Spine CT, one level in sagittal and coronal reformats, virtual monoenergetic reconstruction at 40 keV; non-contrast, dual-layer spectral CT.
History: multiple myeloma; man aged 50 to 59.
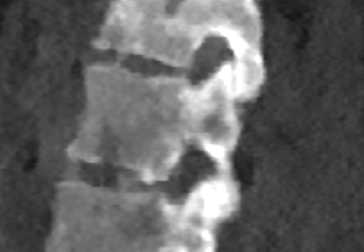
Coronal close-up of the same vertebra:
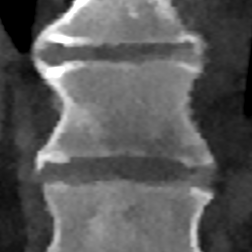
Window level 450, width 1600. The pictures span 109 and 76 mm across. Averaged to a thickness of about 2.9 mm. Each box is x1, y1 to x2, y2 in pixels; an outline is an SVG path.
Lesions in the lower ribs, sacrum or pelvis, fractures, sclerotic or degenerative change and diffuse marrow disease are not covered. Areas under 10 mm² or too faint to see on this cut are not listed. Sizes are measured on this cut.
Region: thoracic and lumbar spine.
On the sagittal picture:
Osteolytic lesion, partly visible, at x1=165 y1=0 x2=182 y2=14.
Osteolytic lesion, 11 by 7 mm, at x1=95 y1=127 x2=118 y2=162.
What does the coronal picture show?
- Osteolytic lesion, 28 by 8 mm, outline M170 128H173V136L184 148L189 145L193 147L191 154H147L142 148H136L131 154H114L100 139L132 138L135 135L158 139L162 132Z.
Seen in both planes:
The lesion at x1=95 y1=127 x2=118 y2=162 (sagittal) is the one at x1=100 y1=128 x2=193 y2=156 (coronal): 7 mm front to back, 28 mm side to side, 11 mm tall.